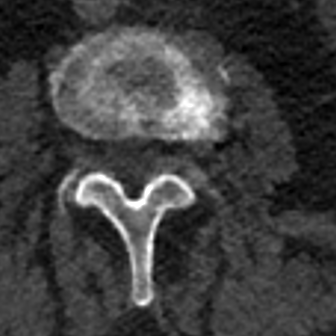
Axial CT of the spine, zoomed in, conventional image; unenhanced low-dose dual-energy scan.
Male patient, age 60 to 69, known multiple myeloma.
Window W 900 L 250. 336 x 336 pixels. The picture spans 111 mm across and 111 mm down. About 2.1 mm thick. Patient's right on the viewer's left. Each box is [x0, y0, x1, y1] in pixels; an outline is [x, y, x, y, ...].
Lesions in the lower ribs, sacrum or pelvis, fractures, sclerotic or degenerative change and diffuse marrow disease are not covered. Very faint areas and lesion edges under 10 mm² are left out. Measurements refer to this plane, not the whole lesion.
Lumbar spine.
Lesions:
No lytic lesion is recorded on this cut.